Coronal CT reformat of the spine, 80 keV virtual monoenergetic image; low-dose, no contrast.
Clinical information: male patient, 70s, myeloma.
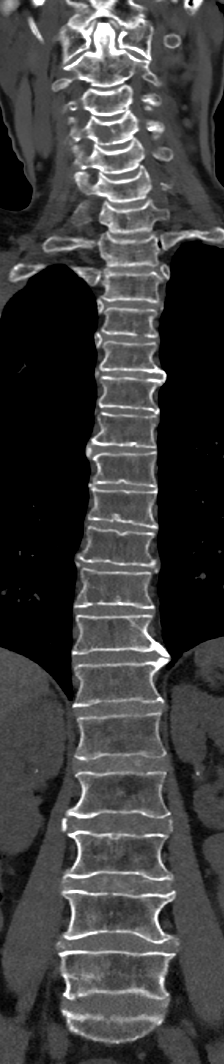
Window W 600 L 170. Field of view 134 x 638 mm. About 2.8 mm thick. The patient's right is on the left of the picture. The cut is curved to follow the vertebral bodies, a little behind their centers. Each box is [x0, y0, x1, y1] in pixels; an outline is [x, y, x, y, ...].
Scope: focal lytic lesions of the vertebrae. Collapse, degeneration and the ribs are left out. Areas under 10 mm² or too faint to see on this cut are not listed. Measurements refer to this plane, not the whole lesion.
Levels shown: C1 to L5.
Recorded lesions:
[{"label": "focal lytic lesion", "size": "5 mm", "location": "[121, 68, 126, 76]"},
{"label": "focal lytic lesion", "size": "14 mm", "location": "in 2 parts (size of the first), [94, 125, 117, 141] and [111, 124, 118, 128]"},
{"label": "focal lytic lesion", "size": "13 mm", "location": "[105, 156, 126, 167]"},
{"label": "focal lytic lesion", "size": "9 mm", "location": "[113, 186, 126, 194]"},
{"label": "focal lytic lesion", "size": "9 mm", "location": "[119, 215, 127, 228]"},
{"label": "focal lytic lesion", "size": "10 mm", "location": "[86, 588, 101, 601]"}]